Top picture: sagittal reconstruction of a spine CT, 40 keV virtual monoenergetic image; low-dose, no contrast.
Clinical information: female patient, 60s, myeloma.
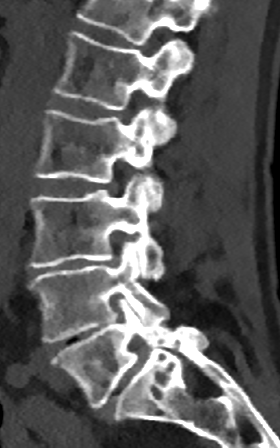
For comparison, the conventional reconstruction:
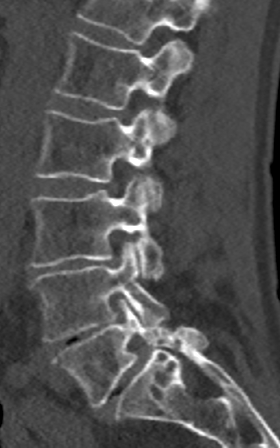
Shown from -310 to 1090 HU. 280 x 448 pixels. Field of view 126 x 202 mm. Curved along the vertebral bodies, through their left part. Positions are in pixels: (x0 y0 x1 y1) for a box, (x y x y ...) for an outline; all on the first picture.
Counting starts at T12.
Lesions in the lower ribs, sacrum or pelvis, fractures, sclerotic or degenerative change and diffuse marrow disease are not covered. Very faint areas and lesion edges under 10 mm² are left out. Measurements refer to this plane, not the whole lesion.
Vertebrae in view: T12 to L5.
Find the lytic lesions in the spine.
Focal osteolytic lesion, partly visible, at (148 0 163 16).
Focal osteolytic lesion, 16 mm, at (69 57 95 89).
Focal osteolytic lesion, 14 mm, at (51 140 63 169).
Focal osteolytic lesion, 13 mm, at (66 238 93 254).
Focal osteolytic lesion, 18 mm, outline (99 336 104 336 105 339 110 340 113 346 113 359 117 362 117 369 115 372 111 372 102 367 103 362 99 355 90 355 86 353 96 349 94 343).